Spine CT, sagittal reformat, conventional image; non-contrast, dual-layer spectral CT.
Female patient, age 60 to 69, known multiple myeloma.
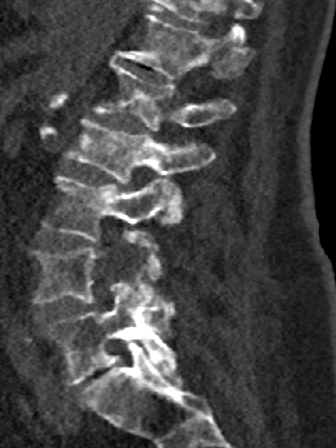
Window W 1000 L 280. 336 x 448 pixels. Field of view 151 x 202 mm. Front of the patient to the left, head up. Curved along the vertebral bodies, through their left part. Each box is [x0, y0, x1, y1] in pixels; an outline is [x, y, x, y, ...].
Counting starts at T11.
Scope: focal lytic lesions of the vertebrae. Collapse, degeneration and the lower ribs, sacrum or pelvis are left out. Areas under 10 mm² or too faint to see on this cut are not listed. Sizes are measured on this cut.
Vertebrae in view: T11 to L5.
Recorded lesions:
[{"label": "osteolytic lesion", "size": "7 mm", "location": "[198, 13, 213, 20]"},
{"label": "osteolytic lesion", "size": "6 mm", "location": "[190, 46, 199, 56]"},
{"label": "osteolytic lesion", "size": "9 mm", "location": "[70, 264, 84, 282]"},
{"label": "osteolytic lesion", "size": "14 mm", "location": "[74, 320, 101, 346]"}]